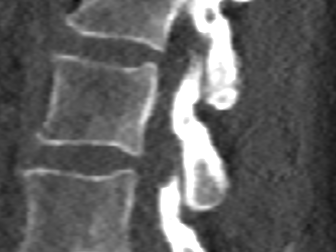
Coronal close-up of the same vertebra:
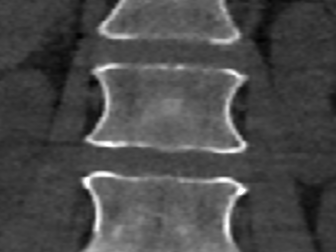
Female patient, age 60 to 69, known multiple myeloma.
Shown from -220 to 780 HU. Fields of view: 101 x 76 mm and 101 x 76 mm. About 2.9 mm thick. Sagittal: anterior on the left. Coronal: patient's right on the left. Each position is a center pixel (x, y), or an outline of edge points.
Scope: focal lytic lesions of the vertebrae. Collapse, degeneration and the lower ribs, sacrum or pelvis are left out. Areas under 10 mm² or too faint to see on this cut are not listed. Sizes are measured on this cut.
Spine CT, one level in sagittal and coronal reformats, conventional reconstruction; unenhanced low-dose dual-energy scan.
Lumbar spine.
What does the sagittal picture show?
No lytic lesion is recorded on this cut.
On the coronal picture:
No focal lytic lesion is marked on this image.